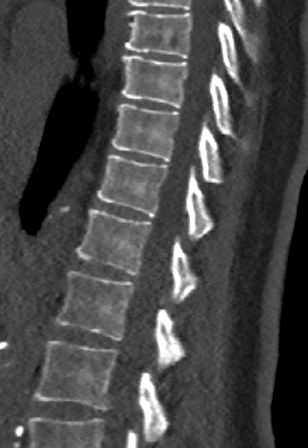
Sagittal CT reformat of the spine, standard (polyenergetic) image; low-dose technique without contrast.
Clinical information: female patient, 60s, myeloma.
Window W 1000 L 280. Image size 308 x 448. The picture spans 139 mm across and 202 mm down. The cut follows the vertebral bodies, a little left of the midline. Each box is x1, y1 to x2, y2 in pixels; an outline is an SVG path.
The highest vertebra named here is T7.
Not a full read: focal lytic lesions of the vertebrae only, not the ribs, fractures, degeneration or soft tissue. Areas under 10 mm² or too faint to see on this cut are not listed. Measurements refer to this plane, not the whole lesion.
The image shows T7 to L3.
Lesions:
5 by 4 mm focal osteolytic lesion, at x1=151 y1=37 x2=159 y2=45.
Summary: one focal osteolytic lesion.